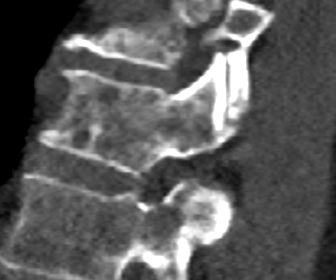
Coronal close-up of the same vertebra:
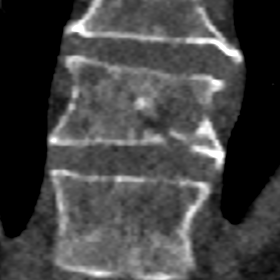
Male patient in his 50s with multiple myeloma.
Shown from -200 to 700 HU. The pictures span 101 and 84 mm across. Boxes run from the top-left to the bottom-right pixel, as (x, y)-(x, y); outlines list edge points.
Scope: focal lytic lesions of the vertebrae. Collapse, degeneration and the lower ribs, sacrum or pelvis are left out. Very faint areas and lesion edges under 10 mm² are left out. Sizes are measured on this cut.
Two enlarged CT reformats of a vertebra, sagittal then coronal, standard (polyenergetic) image; low-dose technique without contrast.
The pictures show the thoracic and lumbar spine.
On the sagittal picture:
Osteolytic lesion, 13 by 11 mm, seen as 2 separate areas, of which the first was measured, outline (110, 112) (120, 113) (126, 125) (139, 135) (127, 145) (125, 153) (101, 151) (98, 147) (99, 141) (107, 136) (119, 135) (120, 131) (115, 123) (109, 127) (104, 126) (105, 120) (110, 118) and (70, 117)-(88, 147). 6 by 6 mm osteolytic lesion, at (98, 86)-(117, 104). 12 by 9 mm osteolytic lesion, at (144, 206)-(179, 237).
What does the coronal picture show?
Osteolytic lesion, 13 by 11 mm, seen as 2 separate areas, of which the first was measured, (150, 1)-(192, 37) and outline (121, 0) (140, 0) (140, 6) (131, 19) (125, 13) (121, 13) (120, 19) (125, 22) (113, 25) (111, 21) (116, 14) (121, 13). 7 by 6 mm osteolytic lesion, seen as 2 separate areas, of which the first was measured, (69, 114)-(90, 134) and (76, 95)-(100, 107). Osteolytic lesion, 10 by 6 mm, at (79, 66)-(110, 85). 20 by 15 mm osteolytic lesion, at (137, 81)-(205, 134). Osteolytic lesion, 10 by 8 mm, at (153, 208)-(182, 235).
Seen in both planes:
The lesion at (98, 86)-(117, 104) (sagittal) is the one at (79, 66)-(110, 85) (coronal): 6 mm front to back, 9 mm side to side, 6 mm tall.